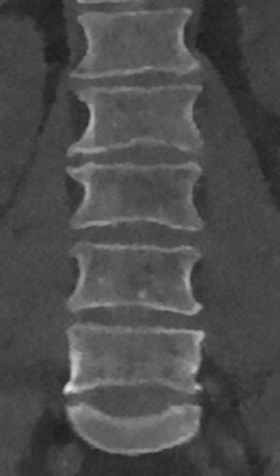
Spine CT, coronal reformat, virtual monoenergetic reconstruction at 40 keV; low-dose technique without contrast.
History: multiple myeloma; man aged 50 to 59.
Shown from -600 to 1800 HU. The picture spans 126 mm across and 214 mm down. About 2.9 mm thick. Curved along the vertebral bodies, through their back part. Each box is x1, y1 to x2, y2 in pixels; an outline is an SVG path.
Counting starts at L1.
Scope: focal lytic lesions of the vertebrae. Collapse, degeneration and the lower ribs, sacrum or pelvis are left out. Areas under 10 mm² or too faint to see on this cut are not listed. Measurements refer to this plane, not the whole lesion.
Vertebrae in view: L1 to L5.
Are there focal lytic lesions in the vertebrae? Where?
No focal lytic lesion is marked on this image.